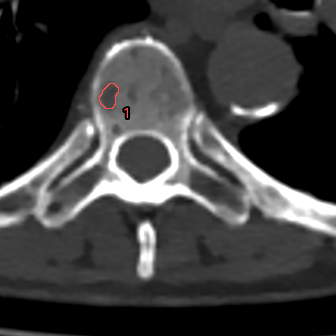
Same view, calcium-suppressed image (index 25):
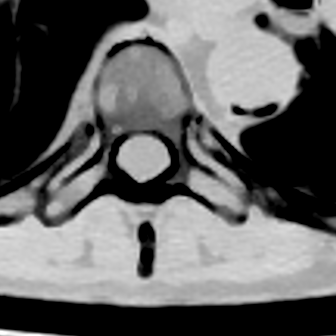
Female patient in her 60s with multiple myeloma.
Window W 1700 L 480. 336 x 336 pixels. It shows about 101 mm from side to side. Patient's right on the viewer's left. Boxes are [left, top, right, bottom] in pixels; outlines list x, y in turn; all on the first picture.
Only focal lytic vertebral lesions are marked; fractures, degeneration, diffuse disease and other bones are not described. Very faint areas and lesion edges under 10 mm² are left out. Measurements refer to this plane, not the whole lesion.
First image: axial CT of the spine, zoomed in, 40 keV virtual monoenergetic image; low-dose, no contrast.
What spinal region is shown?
The slice lies in the thoracic spine.
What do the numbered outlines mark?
1. Lytic lesion, 7 x 5 mm, at [100, 84, 117, 107].